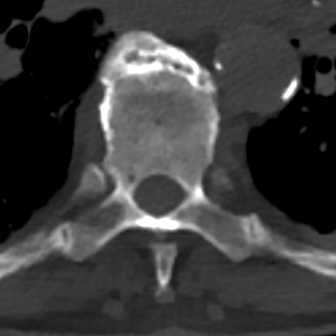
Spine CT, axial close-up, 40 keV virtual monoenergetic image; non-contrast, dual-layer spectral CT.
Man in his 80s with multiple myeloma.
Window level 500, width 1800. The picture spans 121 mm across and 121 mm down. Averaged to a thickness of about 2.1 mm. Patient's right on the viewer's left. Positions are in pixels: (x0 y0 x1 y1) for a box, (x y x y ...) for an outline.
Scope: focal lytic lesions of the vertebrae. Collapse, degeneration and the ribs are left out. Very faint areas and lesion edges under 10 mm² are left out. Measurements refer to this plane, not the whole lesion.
Region: thoracic spine.
Recorded lesions:
No lytic lesion was outlined on this cut.